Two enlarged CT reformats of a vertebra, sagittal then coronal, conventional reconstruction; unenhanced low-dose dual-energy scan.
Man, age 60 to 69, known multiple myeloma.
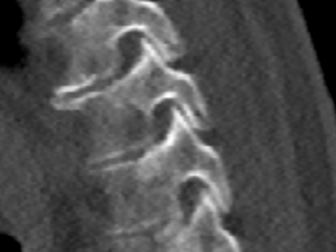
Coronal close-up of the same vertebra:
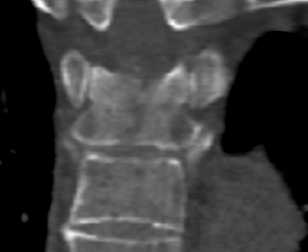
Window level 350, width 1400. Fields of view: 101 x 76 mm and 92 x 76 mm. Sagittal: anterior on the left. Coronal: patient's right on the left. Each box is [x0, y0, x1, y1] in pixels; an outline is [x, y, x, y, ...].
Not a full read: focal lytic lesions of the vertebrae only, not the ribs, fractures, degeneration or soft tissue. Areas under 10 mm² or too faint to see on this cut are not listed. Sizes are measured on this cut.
Thoracic spine.
Centered on T5. Also in view: T3, T4, T6 and T7.
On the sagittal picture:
[{"label": "focal osteolytic lesion", "size": "0.5 x 0.4 cm", "location": "[86, 57, 99, 73]"},
{"label": "focal osteolytic lesion", "size": "0.9 x 0.7 cm", "location": "[122, 110, 149, 139]"},
{"label": "focal osteolytic lesion", "size": "0.8 x 0.5 cm", "location": "[122, 180, 137, 204]"}]
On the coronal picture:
[{"label": "focal osteolytic lesion", "size": "0.6 x 0.4 cm", "location": "[83, 119, 95, 136]"},
{"label": "focal osteolytic lesion", "size": "0.7 x 0.6 cm", "location": "[171, 115, 190, 138]"},
{"label": "focal osteolytic lesion", "size": "1.0 x 0.8 cm", "location": "[86, 161, 117, 186]"},
{"label": "focal osteolytic lesion", "size": "0.7 x 0.4 cm", "location": "[173, 179, 186, 202]"}]
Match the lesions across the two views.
The lesion at [122, 110, 149, 139] (sagittal) is the one at [171, 115, 190, 138] (coronal): 8 mm front to back, 6 mm side to side, 9 mm tall.
The lesion at [122, 180, 137, 204] (sagittal) is the one at [173, 179, 186, 202] (coronal): 5 mm front to back, 4 mm side to side, 7 mm tall.